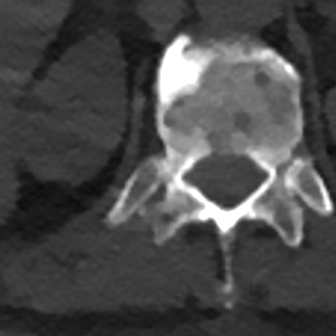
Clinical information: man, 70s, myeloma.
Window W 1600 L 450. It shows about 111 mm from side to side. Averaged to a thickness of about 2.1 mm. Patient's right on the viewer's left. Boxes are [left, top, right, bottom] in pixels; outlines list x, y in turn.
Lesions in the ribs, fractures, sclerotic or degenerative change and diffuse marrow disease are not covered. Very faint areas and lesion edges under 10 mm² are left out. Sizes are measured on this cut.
Axial CT of the spine, zoomed in, monoenergetic 40 keV image; low-dose, no contrast.
The slice lies in the thoracic spine.
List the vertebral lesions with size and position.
[{"label": "lytic lesion", "size": "0.6 x 0.4 cm", "location": "[161, 211, 177, 224]"},
{"label": "lytic lesion", "size": "0.6 x 0.5 cm", "location": "[234, 113, 248, 129]"}]